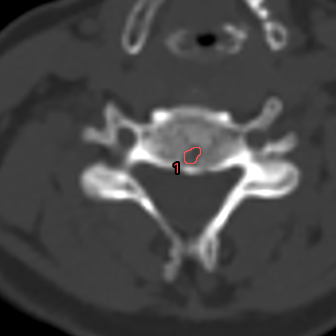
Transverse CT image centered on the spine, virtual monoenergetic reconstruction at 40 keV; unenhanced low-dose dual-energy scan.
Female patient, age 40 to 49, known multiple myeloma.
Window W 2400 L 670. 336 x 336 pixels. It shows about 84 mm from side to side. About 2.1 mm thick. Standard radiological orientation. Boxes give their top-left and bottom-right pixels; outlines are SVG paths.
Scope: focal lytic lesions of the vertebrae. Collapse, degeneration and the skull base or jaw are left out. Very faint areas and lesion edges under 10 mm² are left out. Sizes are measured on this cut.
The slice lies in the cervical spine.
Vertebra: x1=81 y1=101 x2=301 y2=278.
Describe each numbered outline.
1. Focal osteolytic lesion, 4 x 3 mm, at x1=185 y1=148 x2=199 y2=162.